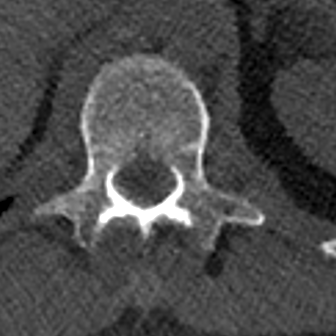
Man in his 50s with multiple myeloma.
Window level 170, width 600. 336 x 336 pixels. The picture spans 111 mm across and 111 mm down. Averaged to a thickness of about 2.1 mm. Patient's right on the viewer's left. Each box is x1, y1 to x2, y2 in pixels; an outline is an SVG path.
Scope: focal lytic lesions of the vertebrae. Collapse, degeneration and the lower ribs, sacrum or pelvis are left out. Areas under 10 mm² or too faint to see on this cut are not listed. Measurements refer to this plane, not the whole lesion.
Axial CT slice, enlarged on the vertebra, 80 keV virtual monoenergetic image; non-contrast, dual-layer spectral CT.
Region: lumbar spine.
The slice passes through L1.
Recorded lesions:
| Finding | Size | Location |
|---|---|---|
| focal osteolytic lesion | 6 x 2 mm | x1=144 y1=84 x2=161 y2=91 |